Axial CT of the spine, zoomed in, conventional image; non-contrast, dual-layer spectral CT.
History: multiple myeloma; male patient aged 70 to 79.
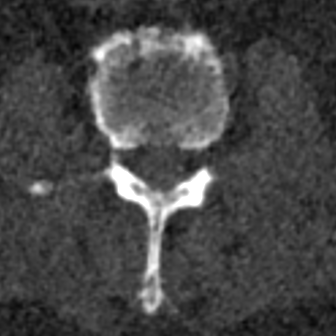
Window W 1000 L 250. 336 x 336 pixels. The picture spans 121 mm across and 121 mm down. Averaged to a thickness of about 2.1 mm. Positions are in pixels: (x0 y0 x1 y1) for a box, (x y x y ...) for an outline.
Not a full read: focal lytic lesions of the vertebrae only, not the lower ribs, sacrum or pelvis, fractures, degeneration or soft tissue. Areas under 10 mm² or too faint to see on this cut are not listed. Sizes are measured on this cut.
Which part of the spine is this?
The slice lies in the lumbar spine.
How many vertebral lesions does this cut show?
No focal lytic lesion is marked on this image.